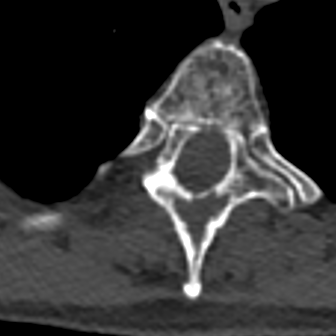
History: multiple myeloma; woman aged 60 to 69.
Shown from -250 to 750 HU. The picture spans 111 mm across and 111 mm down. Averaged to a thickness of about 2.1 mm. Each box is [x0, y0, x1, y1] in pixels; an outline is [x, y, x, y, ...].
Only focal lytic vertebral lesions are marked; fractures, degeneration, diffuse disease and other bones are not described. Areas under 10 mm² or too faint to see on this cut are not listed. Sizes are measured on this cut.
Spine CT, axial close-up, standard (polyenergetic) image; low-dose, no contrast.
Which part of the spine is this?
The slice lies in the thoracic spine.
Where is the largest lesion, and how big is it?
17 by 14 mm focal lytic lesion, outline [210, 195, 214, 198, 224, 197, 224, 205, 204, 222, 203, 232, 200, 238, 195, 240, 189, 225, 178, 211, 178, 200, 190, 204, 198, 198].
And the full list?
- 8 by 4 mm focal lytic lesion, at [163, 90, 183, 110].
- 9 by 6 mm focal lytic lesion, at [208, 50, 227, 76].
- 7 by 3 mm focal lytic lesion, at [240, 80, 250, 100].
- 17 by 14 mm focal lytic lesion, outline [210, 195, 214, 198, 224, 197, 224, 205, 204, 222, 203, 232, 200, 238, 195, 240, 189, 225, 178, 211, 178, 200, 190, 204, 198, 198].